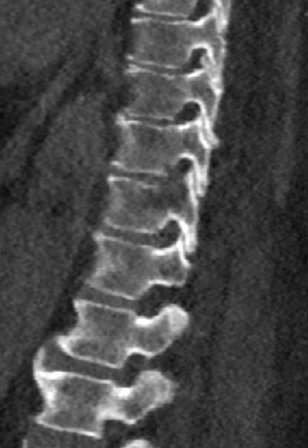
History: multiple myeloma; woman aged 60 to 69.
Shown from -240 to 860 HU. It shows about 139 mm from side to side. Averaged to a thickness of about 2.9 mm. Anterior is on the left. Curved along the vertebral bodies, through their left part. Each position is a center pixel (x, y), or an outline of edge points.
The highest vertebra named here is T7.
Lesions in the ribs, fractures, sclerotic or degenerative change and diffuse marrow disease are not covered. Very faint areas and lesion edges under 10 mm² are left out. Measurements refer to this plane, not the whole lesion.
Spine CT, sagittal reformat, standard (polyenergetic) image; non-contrast, dual-layer spectral CT.
Levels shown: T7 to L3.
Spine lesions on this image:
| Label | Size on this cut | Position |
|---|---|---|
| focal lytic lesion | 1.3 x 0.6 cm | center (161, 39) |
| focal lytic lesion | 1.2 x 0.9 cm | center (151, 138) |
| focal lytic lesion | 2.2 x 1.4 cm | center (163, 193) |
| focal lytic lesion | 0.9 x 0.7 cm | center (91, 393) |